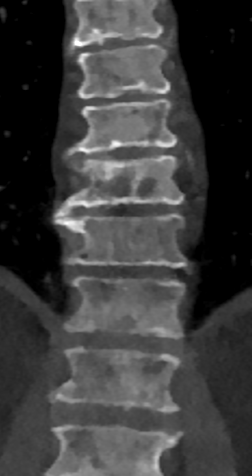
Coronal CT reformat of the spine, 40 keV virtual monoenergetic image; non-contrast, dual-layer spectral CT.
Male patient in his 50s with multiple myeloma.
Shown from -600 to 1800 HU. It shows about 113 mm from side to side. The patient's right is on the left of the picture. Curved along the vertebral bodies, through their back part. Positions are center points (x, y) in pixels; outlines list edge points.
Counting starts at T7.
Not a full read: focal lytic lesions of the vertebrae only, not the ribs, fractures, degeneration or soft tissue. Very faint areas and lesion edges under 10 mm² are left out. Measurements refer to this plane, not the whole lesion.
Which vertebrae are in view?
Levels shown: T7 to L2.
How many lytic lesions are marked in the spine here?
Seven focal lytic lesions.
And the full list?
- Focal lytic lesion, 0.5 x 0.3 cm, at center (91, 14).
- Focal lytic lesion, 0.5 x 0.3 cm, at center (132, 15).
- Focal lytic lesion, 1.4 x 0.5 cm, at center (154, 126).
- Focal lytic lesion, 1.6 x 0.9 cm, seen as 2 separate areas, of which the first was measured, outline (119, 177) (129, 179) (130, 193) (128, 195) (99, 195) (101, 189) (95, 185) (97, 181) (101, 181) (105, 185) (113, 185) and center (146, 187).
- Focal lytic lesion, 1.1 x 0.8 cm, outline (97, 280) (112, 285) (114, 288) (108, 299) (103, 300) (94, 297) (92, 283).
- Focal lytic lesion, 1.2 x 0.5 cm, at center (155, 367).
- Focal lytic lesion, 0.4 x 0.3 cm, at center (95, 461).